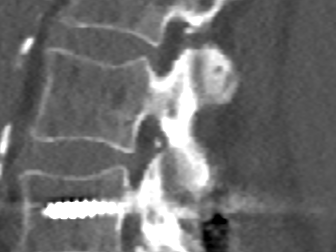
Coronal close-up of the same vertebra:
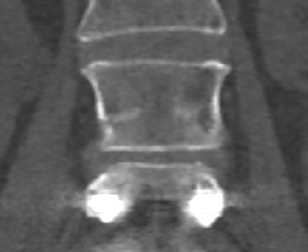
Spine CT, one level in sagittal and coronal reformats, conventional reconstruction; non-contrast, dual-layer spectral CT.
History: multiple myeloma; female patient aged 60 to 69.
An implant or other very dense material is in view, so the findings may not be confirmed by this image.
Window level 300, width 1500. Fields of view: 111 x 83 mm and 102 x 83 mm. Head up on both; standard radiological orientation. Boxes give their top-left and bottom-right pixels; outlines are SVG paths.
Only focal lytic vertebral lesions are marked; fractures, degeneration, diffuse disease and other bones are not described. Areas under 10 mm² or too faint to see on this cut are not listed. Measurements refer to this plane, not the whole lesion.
Region: lumbar spine.
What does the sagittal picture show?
- Focal osteolytic lesion, 0.6 x 0.4 cm, at x1=67 y1=66 x2=80 y2=83.
- Focal osteolytic lesion, 0.6 x 0.4 cm, at x1=112 y1=89 x2=124 y2=103.
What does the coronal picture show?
- Focal osteolytic lesion, 0.9 x 0.5 cm, at x1=183 y1=80 x2=205 y2=99.
- Focal osteolytic lesion, 0.5 x 0.4 cm, at x1=199 y1=110 x2=210 y2=123.
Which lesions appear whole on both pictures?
Sagittal x1=112 y1=89 x2=124 y2=103 matches coronal x1=183 y1=80 x2=205 y2=99; AP 4 mm, transverse 7 mm, craniocaudal 6 mm.